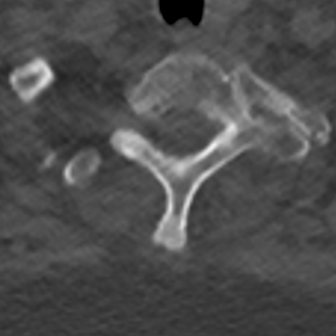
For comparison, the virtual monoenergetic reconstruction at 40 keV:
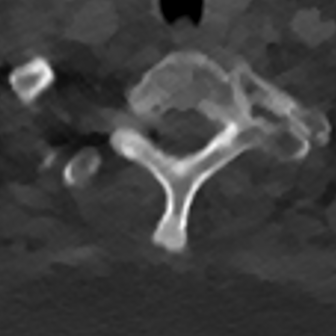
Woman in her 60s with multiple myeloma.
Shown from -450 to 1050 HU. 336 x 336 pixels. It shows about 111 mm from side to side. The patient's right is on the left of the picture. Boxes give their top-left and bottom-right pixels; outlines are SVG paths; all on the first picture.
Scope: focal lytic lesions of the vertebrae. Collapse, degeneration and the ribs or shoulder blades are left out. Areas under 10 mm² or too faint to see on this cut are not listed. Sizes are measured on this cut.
First image: transverse CT image centered on the spine, standard (polyenergetic) image; low-dose, no contrast.
The slice lies in the thoracic spine.
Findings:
- 16 by 11 mm osteolytic lesion, at x1=193 y1=68 x2=230 y2=104; about 50 HU inside.